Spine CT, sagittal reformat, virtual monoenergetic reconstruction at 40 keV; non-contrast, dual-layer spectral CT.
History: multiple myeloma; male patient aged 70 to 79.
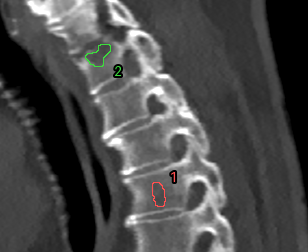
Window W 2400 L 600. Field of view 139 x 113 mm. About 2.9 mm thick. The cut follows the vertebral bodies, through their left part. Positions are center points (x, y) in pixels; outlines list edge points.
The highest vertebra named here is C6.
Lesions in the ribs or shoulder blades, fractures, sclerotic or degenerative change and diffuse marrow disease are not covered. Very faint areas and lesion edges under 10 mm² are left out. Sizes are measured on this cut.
The image shows C6 to T5.
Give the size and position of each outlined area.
1. 1.1 x 0.5 cm lytic lesion, at center (158, 194).
2. 1.2 x 0.8 cm lytic lesion, at center (97, 55).